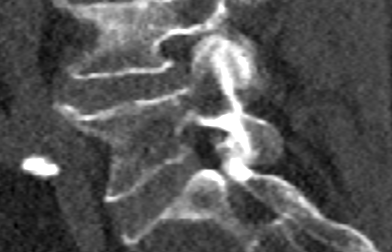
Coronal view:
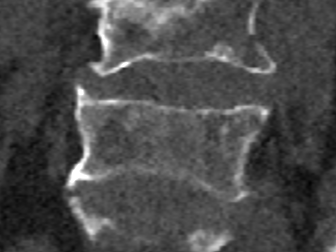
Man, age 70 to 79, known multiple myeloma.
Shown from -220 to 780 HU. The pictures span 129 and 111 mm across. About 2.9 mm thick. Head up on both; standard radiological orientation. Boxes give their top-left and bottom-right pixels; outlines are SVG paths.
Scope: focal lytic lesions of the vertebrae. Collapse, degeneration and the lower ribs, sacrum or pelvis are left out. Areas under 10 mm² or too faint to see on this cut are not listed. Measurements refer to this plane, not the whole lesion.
Two enlarged CT reformats of a vertebra, sagittal then coronal, conventional image; unenhanced low-dose dual-energy scan.
The pictures show the lumbar spine.
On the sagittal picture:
[{"label": "lytic lesion", "size": "17 by 13 mm", "location": "x1=133 y1=117 x2=176 y2=163"}]
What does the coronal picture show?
[{"label": "lytic lesion", "size": "9 by 7 mm", "location": "x1=119 y1=23 x2=145 y2=43"},
{"label": "lytic lesion", "size": "partly visible", "location": "seen as 2 separate areas, x1=175 y1=0 x2=251 y2=43 and x1=242 y1=35 x2=260 y2=66"},
{"label": "lytic lesion", "size": "15 by 12 mm", "location": "x1=97 y1=120 x2=133 y2=163"},
{"label": "lytic lesion", "size": "12 by 8 mm", "location": "x1=205 y1=115 x2=233 y2=145"}]
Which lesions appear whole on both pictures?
Sagittal x1=133 y1=117 x2=176 y2=163 matches coronal x1=97 y1=120 x2=133 y2=163; AP 14 mm, transverse 12 mm, craniocaudal 15 mm.